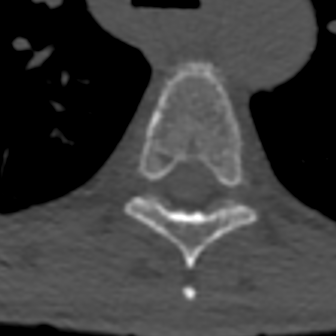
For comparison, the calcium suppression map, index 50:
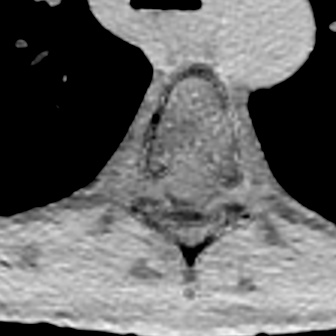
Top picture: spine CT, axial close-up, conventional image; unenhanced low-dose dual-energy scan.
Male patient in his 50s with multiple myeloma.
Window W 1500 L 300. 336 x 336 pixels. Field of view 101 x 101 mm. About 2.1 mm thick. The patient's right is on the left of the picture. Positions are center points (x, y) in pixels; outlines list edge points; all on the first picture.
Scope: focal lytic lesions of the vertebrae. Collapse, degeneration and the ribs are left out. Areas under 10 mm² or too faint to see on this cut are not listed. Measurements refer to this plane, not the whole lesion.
The slice lies in the thoracic spine.
Recorded lesions:
No lytic lesion was outlined on this cut.